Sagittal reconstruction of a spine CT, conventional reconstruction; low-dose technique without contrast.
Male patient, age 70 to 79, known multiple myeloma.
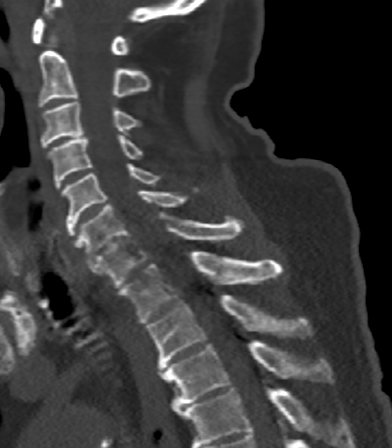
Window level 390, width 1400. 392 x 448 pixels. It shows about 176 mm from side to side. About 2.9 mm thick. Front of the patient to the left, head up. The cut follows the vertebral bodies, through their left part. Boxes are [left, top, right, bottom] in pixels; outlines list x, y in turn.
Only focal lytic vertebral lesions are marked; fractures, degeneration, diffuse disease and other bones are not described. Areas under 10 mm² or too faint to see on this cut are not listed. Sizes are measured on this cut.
The image shows C1 to T5.
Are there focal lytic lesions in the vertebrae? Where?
8 x 4 mm focal osteolytic lesion, at [103, 218, 120, 226]. Focal osteolytic lesion, 9 x 6 mm, at [123, 244, 139, 258]. Focal osteolytic lesion, 5 x 3 mm, at [205, 356, 215, 364].
In all, three focal osteolytic lesions on this image.